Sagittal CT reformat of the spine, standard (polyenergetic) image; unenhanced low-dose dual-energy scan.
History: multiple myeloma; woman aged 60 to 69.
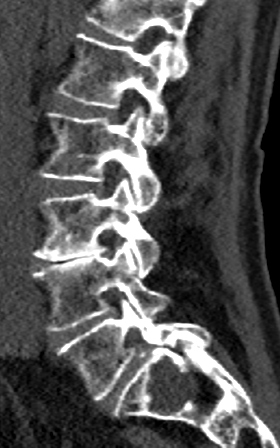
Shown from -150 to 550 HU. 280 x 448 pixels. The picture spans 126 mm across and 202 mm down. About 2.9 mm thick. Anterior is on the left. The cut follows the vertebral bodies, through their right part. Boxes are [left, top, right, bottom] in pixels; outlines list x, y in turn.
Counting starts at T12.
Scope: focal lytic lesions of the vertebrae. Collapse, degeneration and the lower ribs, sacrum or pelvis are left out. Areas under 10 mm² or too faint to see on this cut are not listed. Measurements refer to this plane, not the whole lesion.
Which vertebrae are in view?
The image shows T12 to L5.
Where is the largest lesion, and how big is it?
Focal lytic lesion, 17 x 12 mm, outline [90, 125, 92, 127, 91, 136, 97, 136, 97, 147, 99, 150, 97, 151, 97, 155, 90, 156, 85, 153, 69, 155, 67, 149, 72, 148, 75, 143, 82, 140, 81, 138, 85, 128].
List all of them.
Focal lytic lesion, 8 x 6 mm, at [140, 2, 152, 18].
Focal lytic lesion, 11 x 9 mm, at [101, 61, 124, 80].
Focal lytic lesion, 17 x 12 mm, outline [90, 125, 92, 127, 91, 136, 97, 136, 97, 147, 99, 150, 97, 151, 97, 155, 90, 156, 85, 153, 69, 155, 67, 149, 72, 148, 75, 143, 82, 140, 81, 138, 85, 128].
Focal lytic lesion, 14 x 10 mm, at [52, 201, 82, 223].
Focal lytic lesion, 8 x 6 mm, at [81, 274, 95, 289].